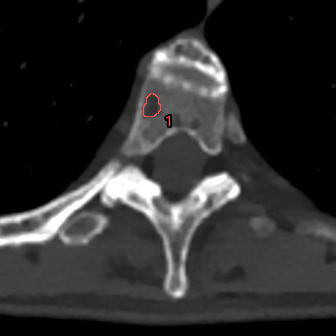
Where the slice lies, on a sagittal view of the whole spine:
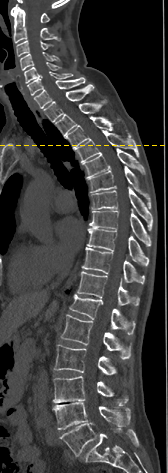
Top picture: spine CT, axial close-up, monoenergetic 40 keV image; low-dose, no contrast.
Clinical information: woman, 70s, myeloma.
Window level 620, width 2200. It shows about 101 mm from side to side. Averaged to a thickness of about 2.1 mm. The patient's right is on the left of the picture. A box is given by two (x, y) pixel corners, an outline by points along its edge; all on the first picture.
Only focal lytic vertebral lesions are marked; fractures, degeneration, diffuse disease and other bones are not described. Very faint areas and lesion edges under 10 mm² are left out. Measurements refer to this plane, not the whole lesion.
The slice cuts parts of T3, T4 and T5.
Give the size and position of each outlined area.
1. 7 x 5 mm focal osteolytic lesion, at (144, 94)-(159, 115).